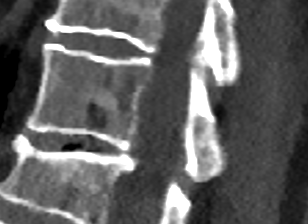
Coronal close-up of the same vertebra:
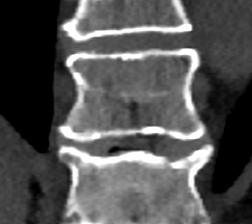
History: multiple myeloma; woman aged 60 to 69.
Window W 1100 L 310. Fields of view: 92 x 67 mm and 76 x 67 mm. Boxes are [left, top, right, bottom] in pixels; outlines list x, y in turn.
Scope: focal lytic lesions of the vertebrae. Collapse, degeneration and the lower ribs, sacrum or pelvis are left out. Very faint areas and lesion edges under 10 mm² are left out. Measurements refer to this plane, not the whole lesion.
Sagittal and coronal CT close-ups of one vertebra, monoenergetic 40 keV image; low-dose, no contrast.
Thoracic spine.
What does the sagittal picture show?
- Osteolytic lesion, 8 mm, at [86, 102, 105, 127].
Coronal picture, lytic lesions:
Osteolytic lesion, 8 mm, at [127, 101, 139, 126].
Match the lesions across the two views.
The lesion at [86, 102, 105, 127] (sagittal) is the one at [127, 101, 139, 126] (coronal): 6 mm front to back, 4 mm side to side, 8 mm tall.